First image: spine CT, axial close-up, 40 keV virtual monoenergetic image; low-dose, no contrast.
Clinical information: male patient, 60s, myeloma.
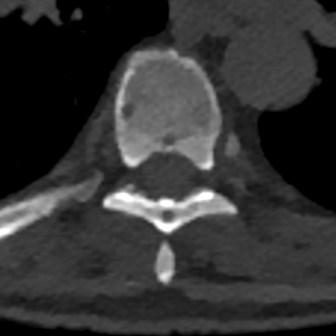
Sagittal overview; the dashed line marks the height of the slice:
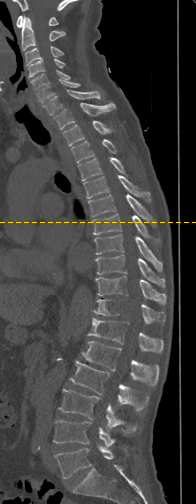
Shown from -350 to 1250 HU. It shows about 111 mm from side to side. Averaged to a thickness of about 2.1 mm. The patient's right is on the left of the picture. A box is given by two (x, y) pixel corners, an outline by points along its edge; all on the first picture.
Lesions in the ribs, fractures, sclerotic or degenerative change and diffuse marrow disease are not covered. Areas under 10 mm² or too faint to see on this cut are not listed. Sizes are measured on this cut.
The slice cuts parts of T6 and T7.
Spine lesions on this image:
No lytic lesion was outlined on this cut.